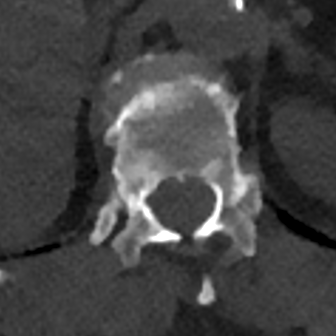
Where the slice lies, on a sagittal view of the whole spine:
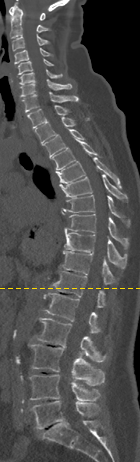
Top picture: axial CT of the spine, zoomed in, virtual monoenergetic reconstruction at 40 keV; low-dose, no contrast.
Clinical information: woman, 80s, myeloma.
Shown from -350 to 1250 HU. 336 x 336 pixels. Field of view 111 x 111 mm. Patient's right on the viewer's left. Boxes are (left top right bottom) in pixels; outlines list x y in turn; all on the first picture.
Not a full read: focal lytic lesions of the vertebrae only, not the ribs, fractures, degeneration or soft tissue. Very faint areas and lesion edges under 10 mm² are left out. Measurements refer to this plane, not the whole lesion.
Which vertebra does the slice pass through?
Level: T12.
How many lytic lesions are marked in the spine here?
No lytic lesion is recorded on this cut.